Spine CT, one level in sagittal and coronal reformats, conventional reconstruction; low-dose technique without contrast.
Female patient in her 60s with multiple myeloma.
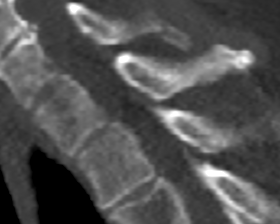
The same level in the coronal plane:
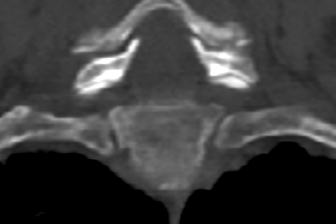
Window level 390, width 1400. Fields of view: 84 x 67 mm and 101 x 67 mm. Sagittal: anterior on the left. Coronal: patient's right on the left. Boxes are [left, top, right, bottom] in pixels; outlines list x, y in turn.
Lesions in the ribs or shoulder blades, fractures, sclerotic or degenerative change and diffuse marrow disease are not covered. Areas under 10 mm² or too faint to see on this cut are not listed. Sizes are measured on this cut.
The pictures show the cervical and thoracic spine.
The pictures are centered on T1. Also in view: C6, C7, T2 and T3.
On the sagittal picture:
| Finding | Size | Location |
|---|---|---|
| focal lytic lesion | partly visible | [135, 192, 170, 223] |
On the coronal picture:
| Finding | Size | Location |
|---|---|---|
| focal lytic lesion | 6 by 4 mm | [142, 130, 160, 143] |